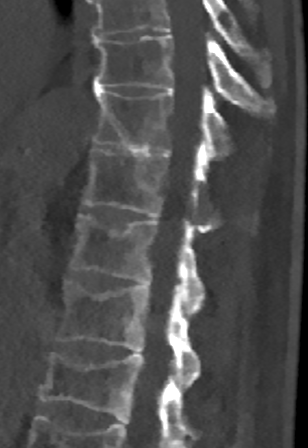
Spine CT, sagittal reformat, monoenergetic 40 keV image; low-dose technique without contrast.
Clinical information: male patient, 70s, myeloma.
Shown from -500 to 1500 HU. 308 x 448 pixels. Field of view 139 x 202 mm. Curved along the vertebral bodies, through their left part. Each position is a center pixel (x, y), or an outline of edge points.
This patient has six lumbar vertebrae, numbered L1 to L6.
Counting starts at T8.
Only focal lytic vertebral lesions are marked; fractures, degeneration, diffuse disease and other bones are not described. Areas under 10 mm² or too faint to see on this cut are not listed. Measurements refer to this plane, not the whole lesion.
The image shows T8 to L3.
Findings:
Partly visible lytic lesion, outline (123, 0) (126, 0) (130, 4) (132, 15) (120, 19) (117, 23) (110, 12) (106, 10) (107, 7) (103, 4) (110, 2) (119, 11) (121, 9) (120, 3). 9 x 4 mm lytic lesion, at center (137, 65). 15 x 9 mm lytic lesion, outline (121, 101) (126, 102) (126, 106) (130, 113) (141, 115) (141, 120) (132, 120) (130, 122) (134, 132) (129, 130) (121, 120) (116, 118) (116, 115) (121, 111). 15 x 11 mm lytic lesion, at center (114, 189). Lytic lesion, 15 x 10 mm, at center (101, 239). 6 x 4 mm lytic lesion, at center (59, 375).
In all, six lytic lesions on this image.